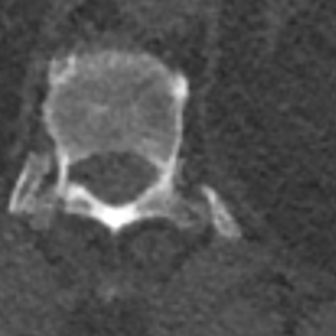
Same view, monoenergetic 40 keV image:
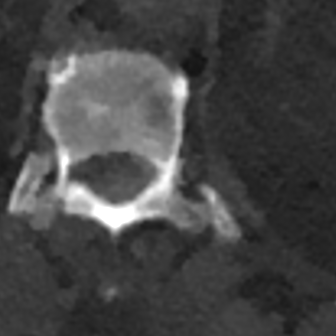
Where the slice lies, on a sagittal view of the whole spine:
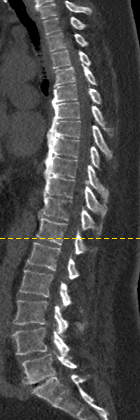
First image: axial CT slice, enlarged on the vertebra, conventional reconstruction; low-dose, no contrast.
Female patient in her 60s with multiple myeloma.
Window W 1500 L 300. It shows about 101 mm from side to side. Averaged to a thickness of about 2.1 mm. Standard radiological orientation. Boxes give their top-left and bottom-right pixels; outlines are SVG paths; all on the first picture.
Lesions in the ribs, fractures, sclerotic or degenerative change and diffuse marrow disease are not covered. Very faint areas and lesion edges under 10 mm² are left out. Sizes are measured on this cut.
The slice passes through T12.
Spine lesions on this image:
9 x 5 mm focal osteolytic lesion, at x1=148 y1=96 x2=165 y2=125.
In all, one focal osteolytic lesion on this image.